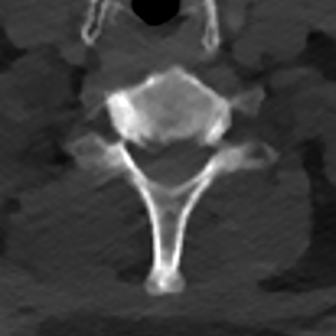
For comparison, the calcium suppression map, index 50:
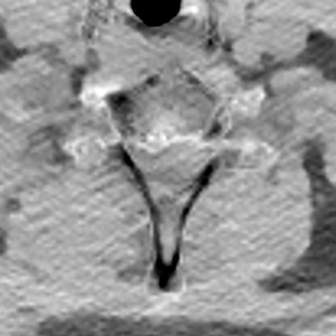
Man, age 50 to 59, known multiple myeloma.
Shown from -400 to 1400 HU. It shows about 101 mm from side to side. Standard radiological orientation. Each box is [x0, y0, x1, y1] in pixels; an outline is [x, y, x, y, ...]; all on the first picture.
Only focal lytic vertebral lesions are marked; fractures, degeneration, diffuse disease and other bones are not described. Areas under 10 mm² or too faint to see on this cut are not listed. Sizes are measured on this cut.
First image: spine CT, axial close-up, monoenergetic 40 keV image; non-contrast, dual-layer spectral CT.
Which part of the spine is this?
Region: cervical spine.
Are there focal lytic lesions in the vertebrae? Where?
No lytic lesion is recorded on this cut.